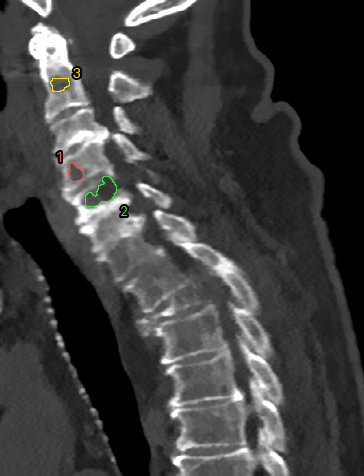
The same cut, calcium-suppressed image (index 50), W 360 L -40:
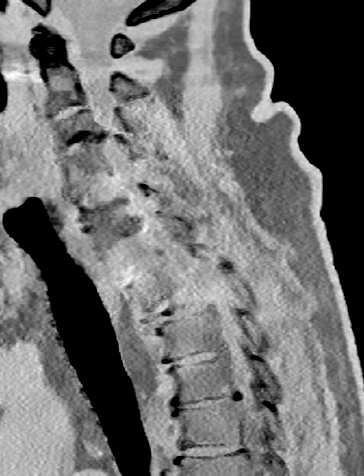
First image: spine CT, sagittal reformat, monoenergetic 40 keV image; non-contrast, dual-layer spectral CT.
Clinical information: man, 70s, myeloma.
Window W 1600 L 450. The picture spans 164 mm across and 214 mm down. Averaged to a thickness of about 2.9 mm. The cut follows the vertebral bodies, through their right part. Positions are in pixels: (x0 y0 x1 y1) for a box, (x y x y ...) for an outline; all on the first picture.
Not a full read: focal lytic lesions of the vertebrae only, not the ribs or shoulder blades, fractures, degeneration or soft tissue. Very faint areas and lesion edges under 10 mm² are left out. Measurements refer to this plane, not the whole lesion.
Levels shown: C1 to T6.
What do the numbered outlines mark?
1. Lytic lesion, 0.8 x 0.6 cm, at (68 163 82 180).
2. Lytic lesion, 1.6 x 0.9 cm, outline (104 177 108 177 115 186 113 195 108 200 101 200 97 204 87 205 86 196 89 193 95 197 98 195 99 186 105 183 103 180).
3. Lytic lesion, 0.8 x 0.5 cm, at (51 79 68 90).